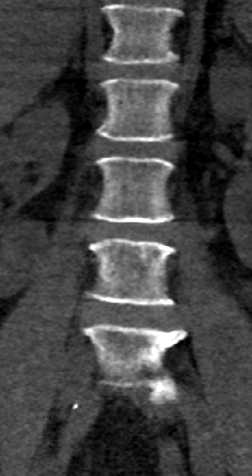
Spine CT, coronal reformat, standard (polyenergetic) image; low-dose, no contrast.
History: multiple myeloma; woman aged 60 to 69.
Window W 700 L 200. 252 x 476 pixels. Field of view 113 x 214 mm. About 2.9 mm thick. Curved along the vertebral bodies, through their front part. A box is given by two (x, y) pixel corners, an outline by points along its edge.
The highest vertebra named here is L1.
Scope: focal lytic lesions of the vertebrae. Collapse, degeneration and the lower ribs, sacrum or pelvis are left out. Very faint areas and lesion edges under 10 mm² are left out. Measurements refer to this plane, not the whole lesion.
The image shows L1 to L5.
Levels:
L1: (103, 5)-(179, 63)
L2: (99, 79)-(176, 140)
L3: (93, 157)-(173, 222)
L4: (90, 240)-(174, 304)
L5: (84, 325)-(185, 396)
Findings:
No lytic lesion was outlined on this cut.